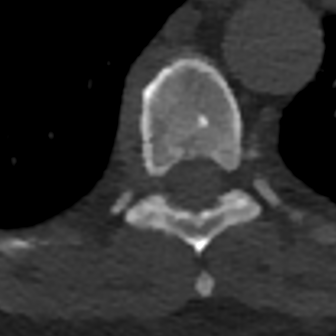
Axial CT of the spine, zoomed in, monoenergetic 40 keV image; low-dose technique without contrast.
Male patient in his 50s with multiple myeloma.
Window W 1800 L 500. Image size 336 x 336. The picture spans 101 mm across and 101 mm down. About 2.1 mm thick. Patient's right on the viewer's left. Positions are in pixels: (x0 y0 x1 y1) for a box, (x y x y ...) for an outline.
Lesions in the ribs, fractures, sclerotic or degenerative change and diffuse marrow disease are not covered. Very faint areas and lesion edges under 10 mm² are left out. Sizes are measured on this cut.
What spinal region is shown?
The slice lies in the thoracic spine.
The vertebra's cross-section is at (126 59 259 250).
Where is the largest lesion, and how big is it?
No focal lytic lesion is marked on this image.